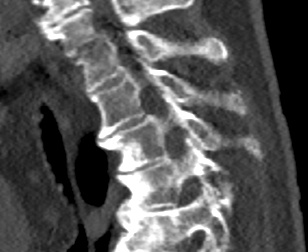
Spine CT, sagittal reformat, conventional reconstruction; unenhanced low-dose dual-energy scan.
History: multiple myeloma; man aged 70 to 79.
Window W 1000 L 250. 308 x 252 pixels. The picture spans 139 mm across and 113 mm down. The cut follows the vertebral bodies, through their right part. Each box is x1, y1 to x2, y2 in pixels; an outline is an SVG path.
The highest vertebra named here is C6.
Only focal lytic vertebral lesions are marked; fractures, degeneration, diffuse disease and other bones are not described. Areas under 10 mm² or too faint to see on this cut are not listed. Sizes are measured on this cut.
Levels shown: C6 to T5.
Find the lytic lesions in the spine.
Focal lytic lesion, 5 mm, at x1=208 y1=175 x2=215 y2=185. Focal lytic lesion, partly shown, at x1=176 y1=239 x2=189 y2=251.
Summary: two focal lytic lesions.